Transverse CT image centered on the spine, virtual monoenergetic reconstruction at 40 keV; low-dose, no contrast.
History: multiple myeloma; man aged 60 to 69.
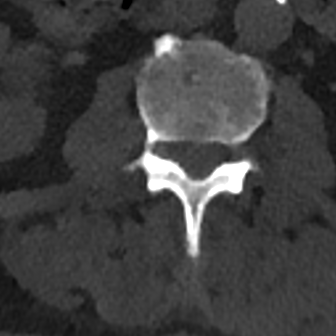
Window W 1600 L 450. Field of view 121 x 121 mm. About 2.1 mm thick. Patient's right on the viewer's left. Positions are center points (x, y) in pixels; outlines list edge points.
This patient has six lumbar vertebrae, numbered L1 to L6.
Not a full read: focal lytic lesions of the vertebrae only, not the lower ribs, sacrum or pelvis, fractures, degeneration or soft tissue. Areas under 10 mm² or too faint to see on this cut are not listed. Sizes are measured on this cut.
Lumbar spine.
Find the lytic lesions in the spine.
| Label | Size on this cut | Position |
|---|---|---|
| lytic lesion | 0.7 x 0.4 cm | center (190, 77) |